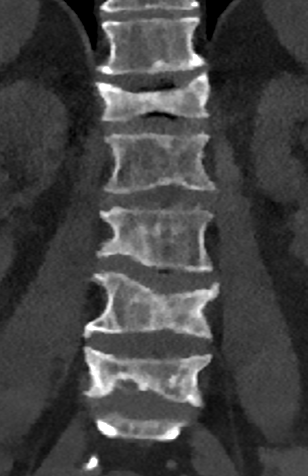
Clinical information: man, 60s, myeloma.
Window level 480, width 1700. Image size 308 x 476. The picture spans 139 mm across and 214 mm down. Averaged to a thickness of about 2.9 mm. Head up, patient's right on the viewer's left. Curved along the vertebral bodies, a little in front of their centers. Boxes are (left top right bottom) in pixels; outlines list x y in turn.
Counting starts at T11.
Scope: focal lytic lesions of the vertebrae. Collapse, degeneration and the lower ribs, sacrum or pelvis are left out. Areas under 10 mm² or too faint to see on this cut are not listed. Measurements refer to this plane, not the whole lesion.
Coronal CT reformat of the spine, virtual monoenergetic reconstruction at 40 keV; low-dose technique without contrast.
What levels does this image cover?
Levels shown: T11 to L5.
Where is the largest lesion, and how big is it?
Focal lytic lesion, 24 mm, seen as 3 separate areas, of which the first was measured, outline (186 213 193 213 195 215 201 213 203 215 203 222 201 218 199 219 199 257 196 264 189 264 189 244 186 240 183 241 184 227 181 221 176 221 177 215 180 214 183 218), outline (144 212 152 217 157 214 157 221 151 225 144 219 125 232 124 216 127 215 125 219 130 222 132 215 142 214) and (164 243 175 259).
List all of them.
- Focal lytic lesion, 7 mm, at (117 168 129 182).
- Focal lytic lesion, 24 mm, seen as 3 separate areas, of which the first was measured, outline (186 213 193 213 195 215 201 213 203 215 203 222 201 218 199 219 199 257 196 264 189 264 189 244 186 240 183 241 184 227 181 221 176 221 177 215 180 214 183 218), outline (144 212 152 217 157 214 157 221 151 225 144 219 125 232 124 216 127 215 125 219 130 222 132 215 142 214) and (164 243 175 259).
- Focal lytic lesion, 21 mm, seen as 2 separate areas, of which the first was measured, outline (120 279 131 288 131 297 129 293 125 294 125 312 123 314 122 325 117 321 117 314 113 309 113 298 115 292 119 288) and (134 302 151 328).
- Focal lytic lesion, 5 mm, at (109 366 119 372).
- Focal lytic lesion, 16 mm, seen as 2 separate areas, of which the first was measured, outline (146 363 150 365 164 363 168 366 174 364 177 368 175 373 169 377 168 381 165 380 164 385 161 386 161 383 157 378 155 381 151 374 146 374 145 368 142 367) and (165 387 175 394).